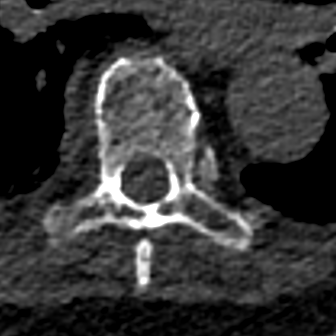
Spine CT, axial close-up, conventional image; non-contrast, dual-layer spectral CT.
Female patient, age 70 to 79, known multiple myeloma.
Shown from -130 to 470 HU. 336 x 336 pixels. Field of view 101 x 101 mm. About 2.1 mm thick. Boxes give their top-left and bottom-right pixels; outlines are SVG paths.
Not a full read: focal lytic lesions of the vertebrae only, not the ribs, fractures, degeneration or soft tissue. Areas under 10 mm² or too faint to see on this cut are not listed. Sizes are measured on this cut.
Region: thoracic spine.
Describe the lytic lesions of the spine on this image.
| Finding | Size | Location |
|---|---|---|
| focal osteolytic lesion | 13 by 7 mm, mean about 20 HU | x1=103 y1=76 x2=135 y2=112 |